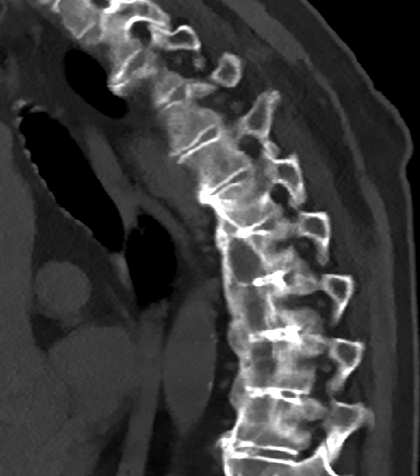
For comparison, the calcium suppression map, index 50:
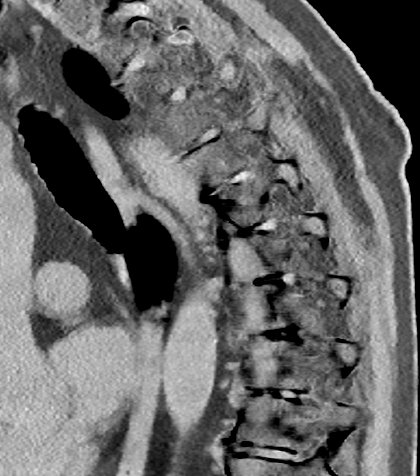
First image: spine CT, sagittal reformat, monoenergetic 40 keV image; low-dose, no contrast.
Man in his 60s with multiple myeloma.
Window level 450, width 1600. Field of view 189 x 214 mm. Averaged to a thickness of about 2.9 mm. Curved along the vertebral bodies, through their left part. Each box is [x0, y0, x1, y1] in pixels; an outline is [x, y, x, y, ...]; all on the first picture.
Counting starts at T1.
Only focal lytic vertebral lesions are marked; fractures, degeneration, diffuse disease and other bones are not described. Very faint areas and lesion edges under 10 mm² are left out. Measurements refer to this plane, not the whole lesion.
Vertebrae in view: T1 to T11.
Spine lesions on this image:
9 by 6 mm focal lytic lesion, at [247, 113, 261, 129].
20 by 13 mm focal lytic lesion, in 2 parts (size of the first), [229, 239, 258, 280] and [242, 286, 269, 328].
8 by 6 mm focal lytic lesion, at [305, 218, 320, 230].
6 by 5 mm focal lytic lesion, at [333, 282, 345, 292].
16 by 11 mm focal lytic lesion, at [253, 343, 277, 376].
13 by 8 mm focal lytic lesion, at [249, 396, 267, 421].
Partly shown focal lytic lesion, at [244, 460, 267, 475].